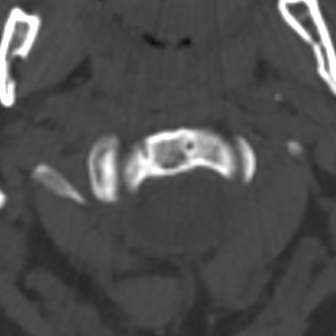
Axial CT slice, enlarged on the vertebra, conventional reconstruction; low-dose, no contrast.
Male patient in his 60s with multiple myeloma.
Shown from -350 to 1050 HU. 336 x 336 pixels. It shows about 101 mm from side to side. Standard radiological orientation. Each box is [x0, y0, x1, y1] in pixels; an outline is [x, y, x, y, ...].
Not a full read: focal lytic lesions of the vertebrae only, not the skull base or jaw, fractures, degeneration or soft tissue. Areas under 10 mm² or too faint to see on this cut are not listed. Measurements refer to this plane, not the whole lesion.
The slice cuts parts of C1 and C2.
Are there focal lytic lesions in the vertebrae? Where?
No lytic lesion was outlined on this cut.